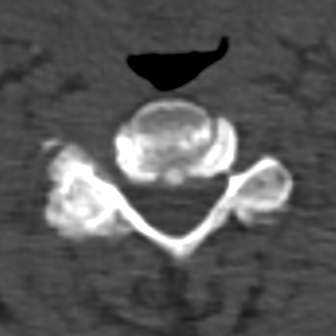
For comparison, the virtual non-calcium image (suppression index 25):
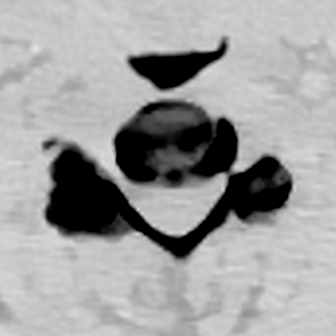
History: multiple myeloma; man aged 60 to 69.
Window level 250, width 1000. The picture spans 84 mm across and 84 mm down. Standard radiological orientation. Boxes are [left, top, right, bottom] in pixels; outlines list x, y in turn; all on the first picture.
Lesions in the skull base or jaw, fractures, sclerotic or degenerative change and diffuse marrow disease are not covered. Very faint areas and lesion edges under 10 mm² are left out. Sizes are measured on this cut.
Top picture: spine CT, axial close-up, conventional image; low-dose technique without contrast.
The slice lies in the cervical spine.
Levels in the slice: C3 and C4.
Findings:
No lytic lesion was outlined on this cut.